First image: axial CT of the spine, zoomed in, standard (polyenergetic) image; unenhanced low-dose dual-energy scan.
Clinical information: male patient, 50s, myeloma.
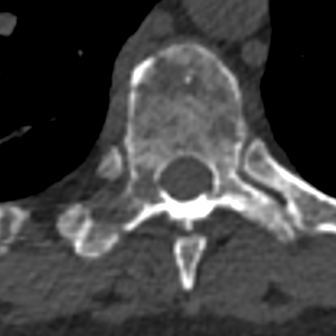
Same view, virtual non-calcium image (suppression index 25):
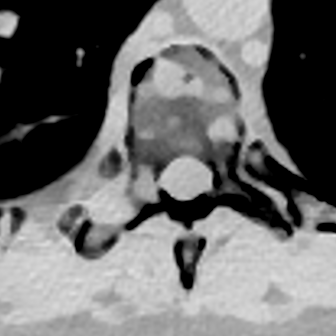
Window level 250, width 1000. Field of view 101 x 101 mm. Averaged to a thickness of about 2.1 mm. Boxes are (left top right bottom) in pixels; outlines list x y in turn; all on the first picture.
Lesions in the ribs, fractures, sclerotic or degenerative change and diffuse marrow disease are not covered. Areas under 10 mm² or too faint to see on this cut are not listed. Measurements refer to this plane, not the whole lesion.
Region: thoracic spine.
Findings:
20 x 12 mm osteolytic lesion, in 2 parts (size of the first), (141 58 205 99) and (213 88 224 99).
9 x 7 mm osteolytic lesion, at (209 116 234 144).